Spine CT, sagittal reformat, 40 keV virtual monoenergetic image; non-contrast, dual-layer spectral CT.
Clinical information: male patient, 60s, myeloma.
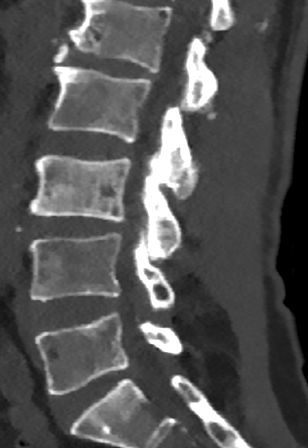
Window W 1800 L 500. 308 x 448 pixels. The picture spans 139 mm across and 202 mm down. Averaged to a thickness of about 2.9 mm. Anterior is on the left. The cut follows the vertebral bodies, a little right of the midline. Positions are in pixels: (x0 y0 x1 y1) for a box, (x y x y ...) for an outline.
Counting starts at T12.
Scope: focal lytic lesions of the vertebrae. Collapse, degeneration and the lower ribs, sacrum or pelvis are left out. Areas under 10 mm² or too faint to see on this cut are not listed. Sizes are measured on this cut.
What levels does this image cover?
Levels shown: T12 to L5.
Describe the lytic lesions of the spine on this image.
- Focal lytic lesion, 0.7 x 0.4 cm, at (88 28 102 39).
- Focal lytic lesion, 0.7 x 0.4 cm, at (101 187 114 196).
- Focal lytic lesion, 0.7 x 0.5 cm, at (46 346 58 360).